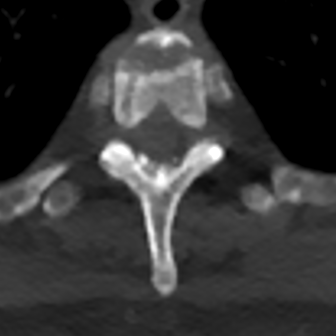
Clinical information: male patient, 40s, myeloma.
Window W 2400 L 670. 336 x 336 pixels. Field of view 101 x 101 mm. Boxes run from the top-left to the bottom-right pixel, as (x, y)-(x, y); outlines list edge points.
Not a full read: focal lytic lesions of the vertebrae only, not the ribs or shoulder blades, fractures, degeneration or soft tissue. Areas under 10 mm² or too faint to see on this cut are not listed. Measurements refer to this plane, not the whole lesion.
Axial CT slice, enlarged on the vertebra, monoenergetic 40 keV image; non-contrast, dual-layer spectral CT.
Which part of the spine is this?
The slice lies in the thoracic spine.
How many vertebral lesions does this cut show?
No focal lytic lesion is marked on this image.